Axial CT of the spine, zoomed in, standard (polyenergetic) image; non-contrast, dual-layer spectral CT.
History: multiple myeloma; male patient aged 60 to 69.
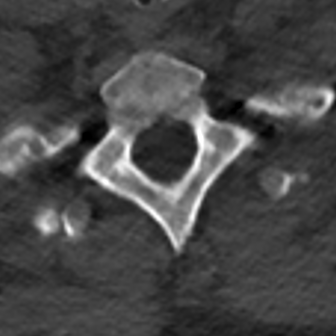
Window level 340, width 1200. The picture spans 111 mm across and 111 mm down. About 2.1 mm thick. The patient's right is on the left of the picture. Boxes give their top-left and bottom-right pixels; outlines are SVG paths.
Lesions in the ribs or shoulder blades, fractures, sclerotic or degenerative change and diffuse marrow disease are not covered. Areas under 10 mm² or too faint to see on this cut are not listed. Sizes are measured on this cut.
Region: cervical and thoracic spine.
Recorded lesions:
No lytic lesion is recorded on this cut.